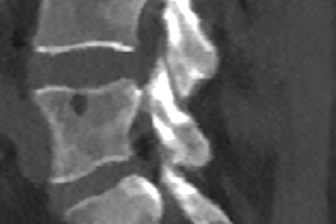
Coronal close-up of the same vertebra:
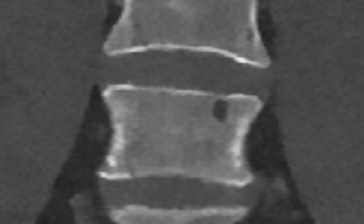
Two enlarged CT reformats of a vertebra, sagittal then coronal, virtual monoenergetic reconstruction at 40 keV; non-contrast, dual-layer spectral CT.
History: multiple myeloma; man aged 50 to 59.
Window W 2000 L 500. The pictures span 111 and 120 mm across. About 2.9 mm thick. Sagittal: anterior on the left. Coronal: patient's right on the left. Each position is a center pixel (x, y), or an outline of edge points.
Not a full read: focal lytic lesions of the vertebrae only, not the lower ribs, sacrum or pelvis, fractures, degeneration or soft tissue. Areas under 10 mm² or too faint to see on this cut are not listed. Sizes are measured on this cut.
Region: lumbar spine.
Centered on L5. Neighbors in view: L4.
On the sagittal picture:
| Finding | Size | Location |
|---|---|---|
| focal osteolytic lesion | 0.7 x 0.5 cm | center (78, 104) |
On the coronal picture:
| Label | Size on this cut | Position |
|---|---|---|
| focal osteolytic lesion | 0.7 x 0.5 cm | center (220, 110) |
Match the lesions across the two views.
Sagittal center (78, 104) matches coronal center (220, 110); AP 5 mm, transverse 5 mm, craniocaudal 7 mm.